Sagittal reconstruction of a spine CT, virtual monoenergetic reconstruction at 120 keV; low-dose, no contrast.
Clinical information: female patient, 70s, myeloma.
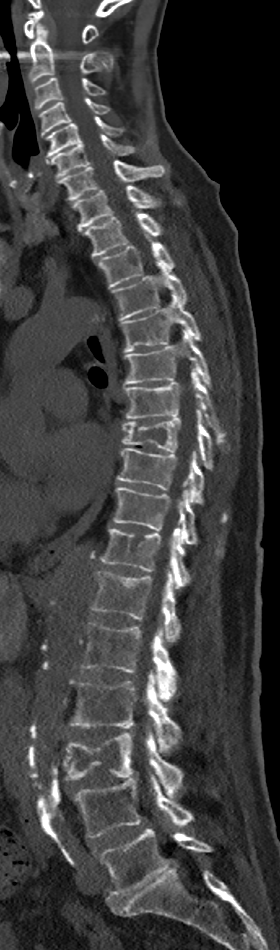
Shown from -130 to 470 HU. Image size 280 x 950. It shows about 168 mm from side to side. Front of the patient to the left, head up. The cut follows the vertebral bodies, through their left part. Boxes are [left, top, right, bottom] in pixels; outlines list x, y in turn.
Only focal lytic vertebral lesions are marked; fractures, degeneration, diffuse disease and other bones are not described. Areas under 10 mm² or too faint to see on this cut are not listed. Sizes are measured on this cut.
Vertebrae in view: C1 to L5.
Recorded lesions:
5 mm focal lytic lesion, at [84, 63, 92, 69]. 8 mm focal lytic lesion, at [58, 131, 67, 143]. Focal lytic lesion, 4 mm, at [79, 153, 83, 158]. Focal lytic lesion, 6 mm, at [87, 207, 95, 216]. Focal lytic lesion, 10 mm, at [128, 250, 137, 265]. 11 mm focal lytic lesion, at [129, 329, 145, 342]. Focal lytic lesion, 4 mm, at [136, 397, 141, 403]. 5 mm focal lytic lesion, at [150, 392, 156, 399]. Focal lytic lesion, 21 mm, at [133, 426, 166, 444]. 10 mm focal lytic lesion, at [138, 454, 151, 467]. 11 mm focal lytic lesion, seen as 2 separate areas, of which the first was measured, [131, 534, 144, 549] and [120, 536, 127, 551]. Focal lytic lesion, 30 mm, seen as 2 separate areas, of which the first was measured, outline [112, 742, 117, 743, 120, 758, 118, 769, 95, 768, 102, 764, 100, 760, 90, 761, 82, 770, 79, 770, 76, 767, 77, 760, 74, 756, 73, 748, 78, 748, 81, 752, 82, 751, 89, 756, 92, 754, 97, 756, 101, 754, 103, 749] and [81, 742, 103, 746]. 12 mm focal lytic lesion, at [87, 795, 107, 809].
In all, 13 focal lytic lesions on this image. The largest measures 30 mm.